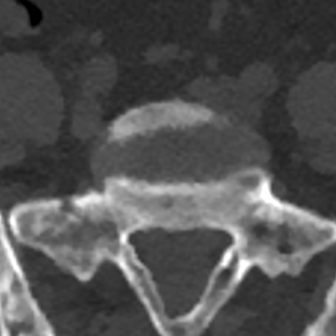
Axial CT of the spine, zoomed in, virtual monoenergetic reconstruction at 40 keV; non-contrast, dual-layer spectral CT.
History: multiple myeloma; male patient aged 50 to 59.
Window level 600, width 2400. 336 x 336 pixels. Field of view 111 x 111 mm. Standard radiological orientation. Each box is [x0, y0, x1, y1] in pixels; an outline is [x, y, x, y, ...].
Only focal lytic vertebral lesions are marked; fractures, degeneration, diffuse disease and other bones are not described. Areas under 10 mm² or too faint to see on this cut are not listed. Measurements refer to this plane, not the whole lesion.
Lumbar spine.
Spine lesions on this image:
No lytic lesion is recorded on this cut.